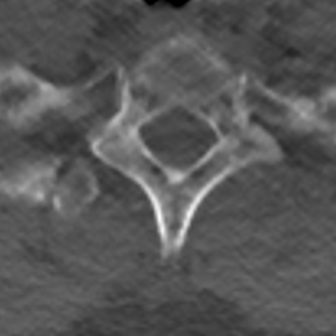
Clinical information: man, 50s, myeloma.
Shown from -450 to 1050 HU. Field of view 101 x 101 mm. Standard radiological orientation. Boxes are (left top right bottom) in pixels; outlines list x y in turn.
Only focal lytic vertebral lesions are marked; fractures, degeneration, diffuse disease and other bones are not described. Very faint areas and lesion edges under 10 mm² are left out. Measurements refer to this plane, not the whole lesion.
Transverse CT image centered on the spine, conventional reconstruction; low-dose technique without contrast.
Region: cervical and thoracic spine.
The slice cuts parts of C7, T1 and T2.
Spine lesions on this image:
| Finding | Size | Location |
|---|---|---|
| focal osteolytic lesion | 5 x 4 mm | (132 86 144 98) |
| focal osteolytic lesion | 5 x 4 mm | (220 93 232 108) |